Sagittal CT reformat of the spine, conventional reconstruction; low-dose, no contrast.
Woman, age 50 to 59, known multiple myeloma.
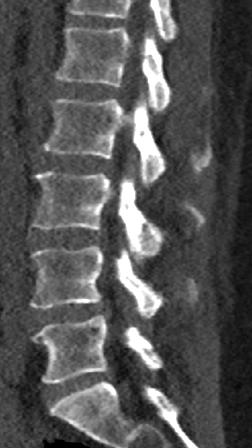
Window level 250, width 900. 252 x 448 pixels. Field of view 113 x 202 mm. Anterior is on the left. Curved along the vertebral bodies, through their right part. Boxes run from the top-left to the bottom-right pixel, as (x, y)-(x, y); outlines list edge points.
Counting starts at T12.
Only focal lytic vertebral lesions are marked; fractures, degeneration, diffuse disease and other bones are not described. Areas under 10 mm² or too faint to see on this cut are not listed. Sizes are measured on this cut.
Vertebrae in view: T12 to L5.
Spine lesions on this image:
No lytic lesion is recorded on this cut.